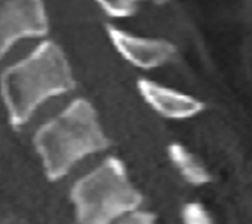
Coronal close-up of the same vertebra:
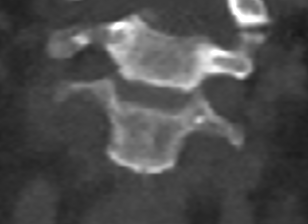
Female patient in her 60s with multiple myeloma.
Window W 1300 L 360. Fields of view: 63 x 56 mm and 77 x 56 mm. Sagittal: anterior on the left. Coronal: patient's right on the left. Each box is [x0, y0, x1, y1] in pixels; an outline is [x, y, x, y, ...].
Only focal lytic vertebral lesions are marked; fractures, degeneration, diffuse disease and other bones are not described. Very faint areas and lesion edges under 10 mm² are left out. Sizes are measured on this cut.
Sagittal and coronal CT close-ups of one vertebra, standard (polyenergetic) image; low-dose technique without contrast.
Region: cervical spine.
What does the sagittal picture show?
[{"label": "osteolytic lesion", "size": "5 x 3 mm", "location": "[9, 84, 21, 102]"},
{"label": "osteolytic lesion", "size": "8 x 5 mm", "location": "[41, 132, 62, 161]"}]
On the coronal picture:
[{"label": "osteolytic lesion", "size": "8 x 5 mm", "location": "[154, 123, 180, 151]"}]
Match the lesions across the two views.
Sagittal [41, 132, 62, 161] matches coronal [154, 123, 180, 151]; AP 5 mm, transverse 7 mm, craniocaudal 7 mm.